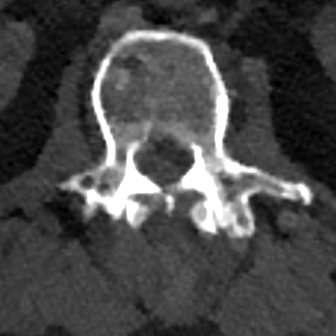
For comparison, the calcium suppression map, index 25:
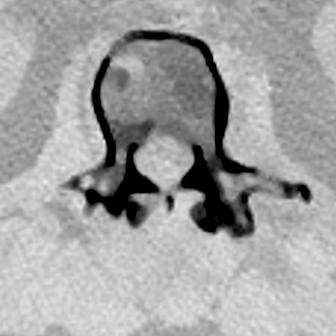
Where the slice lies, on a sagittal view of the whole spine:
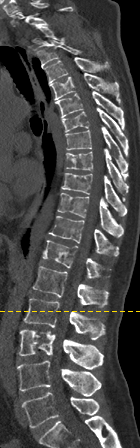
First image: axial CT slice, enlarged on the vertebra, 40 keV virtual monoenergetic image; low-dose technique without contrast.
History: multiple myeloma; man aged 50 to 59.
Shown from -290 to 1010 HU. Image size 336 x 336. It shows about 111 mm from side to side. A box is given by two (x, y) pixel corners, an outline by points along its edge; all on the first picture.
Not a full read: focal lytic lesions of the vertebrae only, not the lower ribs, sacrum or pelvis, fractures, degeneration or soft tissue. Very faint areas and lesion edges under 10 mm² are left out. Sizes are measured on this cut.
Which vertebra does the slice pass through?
The slice cuts parts of L1 and L2.
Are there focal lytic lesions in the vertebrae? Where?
Focal osteolytic lesion, 23 by 16 mm, at (100, 54)-(150, 121).